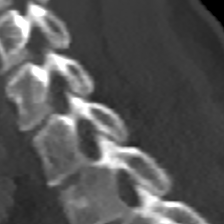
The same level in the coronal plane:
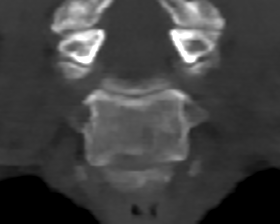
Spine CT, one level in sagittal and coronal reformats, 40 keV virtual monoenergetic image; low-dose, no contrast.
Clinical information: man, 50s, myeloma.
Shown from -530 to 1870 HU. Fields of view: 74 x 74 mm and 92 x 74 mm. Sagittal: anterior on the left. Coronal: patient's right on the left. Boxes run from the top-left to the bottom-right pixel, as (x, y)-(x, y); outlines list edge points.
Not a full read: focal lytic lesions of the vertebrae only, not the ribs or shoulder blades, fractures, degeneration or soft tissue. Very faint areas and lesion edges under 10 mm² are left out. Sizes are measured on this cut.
Cervical and thoracic spine.
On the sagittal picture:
Osteolytic lesion, 5 mm, at (2, 36)-(13, 48).
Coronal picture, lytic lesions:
Osteolytic lesion, 6 mm, at (161, 130)-(180, 141).